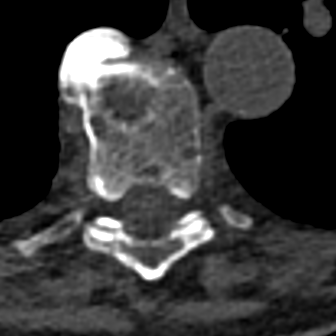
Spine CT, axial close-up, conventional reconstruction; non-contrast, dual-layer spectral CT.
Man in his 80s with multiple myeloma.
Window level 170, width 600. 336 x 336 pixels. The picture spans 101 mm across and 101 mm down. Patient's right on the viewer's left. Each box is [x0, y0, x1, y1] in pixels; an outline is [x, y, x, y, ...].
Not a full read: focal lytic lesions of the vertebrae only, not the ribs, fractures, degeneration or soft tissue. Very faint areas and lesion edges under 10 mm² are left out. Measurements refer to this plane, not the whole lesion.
Region: thoracic spine.
Vertebra: [57, 29, 212, 278].
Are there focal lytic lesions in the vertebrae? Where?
Focal osteolytic lesion, 6 x 5 mm, at [90, 117, 105, 135].
Focal osteolytic lesion, 17 x 13 mm, at [101, 78, 157, 122].
Focal osteolytic lesion, 7 x 3 mm, at [136, 166, 157, 177].
Focal osteolytic lesion, 4 x 3 mm, at [182, 146, 196, 158].